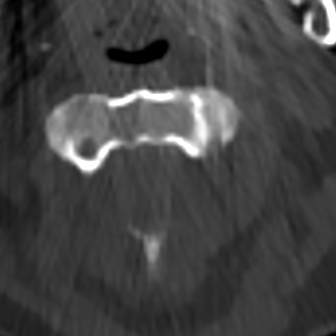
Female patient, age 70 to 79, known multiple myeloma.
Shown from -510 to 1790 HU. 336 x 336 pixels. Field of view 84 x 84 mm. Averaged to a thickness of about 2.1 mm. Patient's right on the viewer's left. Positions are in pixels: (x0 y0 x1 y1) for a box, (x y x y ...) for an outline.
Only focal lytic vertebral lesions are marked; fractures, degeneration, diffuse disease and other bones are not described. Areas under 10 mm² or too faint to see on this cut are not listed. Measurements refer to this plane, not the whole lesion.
Axial CT slice, enlarged on the vertebra, virtual monoenergetic reconstruction at 40 keV; unenhanced low-dose dual-energy scan.
Levels in the slice: C1 and C2.
Spine lesions on this image:
No lytic lesion was outlined on this cut.